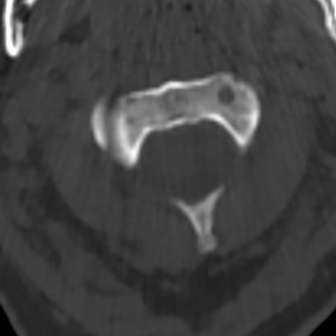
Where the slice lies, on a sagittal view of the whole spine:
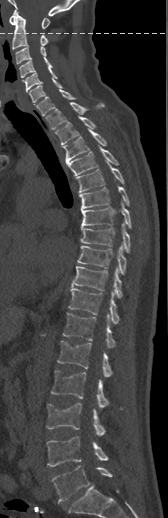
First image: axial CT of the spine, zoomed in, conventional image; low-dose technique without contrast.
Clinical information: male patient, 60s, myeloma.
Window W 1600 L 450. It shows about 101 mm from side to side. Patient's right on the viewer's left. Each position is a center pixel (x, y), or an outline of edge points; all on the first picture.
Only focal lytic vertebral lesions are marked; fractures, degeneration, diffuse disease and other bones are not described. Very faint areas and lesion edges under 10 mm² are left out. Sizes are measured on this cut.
Levels in the slice: C1 and C2.
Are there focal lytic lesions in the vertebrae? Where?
No lytic lesion was outlined on this cut.